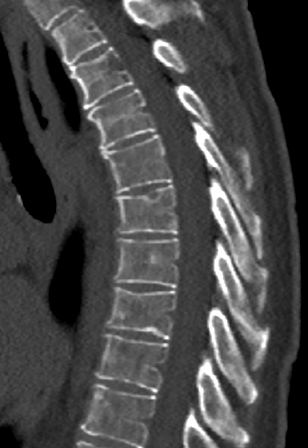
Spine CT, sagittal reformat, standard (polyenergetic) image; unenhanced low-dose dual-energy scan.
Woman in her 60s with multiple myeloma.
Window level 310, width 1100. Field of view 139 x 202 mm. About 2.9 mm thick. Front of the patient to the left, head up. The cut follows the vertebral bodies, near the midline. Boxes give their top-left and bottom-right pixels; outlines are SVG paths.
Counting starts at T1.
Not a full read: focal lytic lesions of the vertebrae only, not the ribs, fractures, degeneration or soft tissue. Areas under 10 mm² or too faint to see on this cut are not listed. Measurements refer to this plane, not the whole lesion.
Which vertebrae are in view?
Vertebrae in view: T1 to T10.
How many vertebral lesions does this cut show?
Two focal lytic lesions.
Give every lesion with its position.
- Focal lytic lesion, 1.0 x 0.8 cm, at x1=100 y1=56 x2=122 y2=74.
- Focal lytic lesion, partly visible, at x1=190 y1=437 x2=203 y2=447.